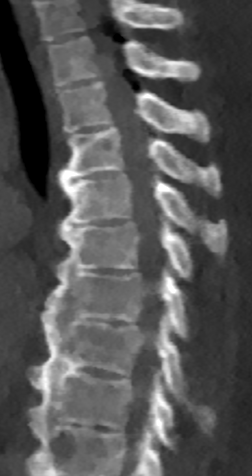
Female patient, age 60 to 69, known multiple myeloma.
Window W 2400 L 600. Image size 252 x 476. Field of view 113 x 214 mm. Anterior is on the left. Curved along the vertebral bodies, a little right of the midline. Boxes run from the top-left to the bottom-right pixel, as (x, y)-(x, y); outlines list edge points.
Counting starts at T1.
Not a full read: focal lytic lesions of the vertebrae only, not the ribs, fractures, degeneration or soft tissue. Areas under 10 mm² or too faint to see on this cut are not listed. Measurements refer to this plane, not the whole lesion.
Sagittal reconstruction of a spine CT, 40 keV virtual monoenergetic image; non-contrast, dual-layer spectral CT.
Vertebrae in view: T1 to T10.
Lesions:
Focal osteolytic lesion, 4 by 4 mm, at (103, 140)-(111, 149). Focal osteolytic lesion, 20 by 7 mm, outline (69, 288) (71, 289) (70, 294) (74, 298) (73, 306) (75, 310) (72, 319) (68, 322) (63, 332) (60, 332) (57, 327) (56, 318) (61, 311) (68, 307) (62, 301). Focal osteolytic lesion, 6 by 3 mm, at (68, 341)-(74, 352). 7 by 5 mm focal osteolytic lesion, at (47, 408)-(59, 422). 14 by 12 mm focal osteolytic lesion, outline (60, 432) (71, 436) (74, 440) (74, 450) (66, 461) (56, 461) (55, 454) (49, 446) (51, 440) (58, 437).
In all, five focal osteolytic lesions on this image. Largest: 20 by 7 mm.